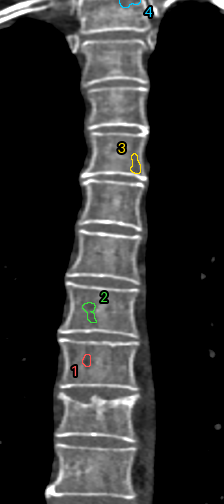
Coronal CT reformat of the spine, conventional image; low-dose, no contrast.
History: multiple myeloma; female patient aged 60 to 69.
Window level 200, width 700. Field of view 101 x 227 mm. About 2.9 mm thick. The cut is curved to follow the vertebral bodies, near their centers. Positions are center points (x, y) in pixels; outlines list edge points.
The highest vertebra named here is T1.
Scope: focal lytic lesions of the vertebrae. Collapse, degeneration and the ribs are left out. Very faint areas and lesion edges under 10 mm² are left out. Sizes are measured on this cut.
Vertebrae in view: T1 to T10.
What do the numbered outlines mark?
1. Osteolytic lesion, 0.5 x 0.3 cm, at center (86, 360).
2. Osteolytic lesion, 0.9 x 0.5 cm, at center (89, 312).
3. Osteolytic lesion, 0.8 x 0.4 cm, at center (135, 163).
4. Osteolytic lesion, partly visible, at center (129, 3).